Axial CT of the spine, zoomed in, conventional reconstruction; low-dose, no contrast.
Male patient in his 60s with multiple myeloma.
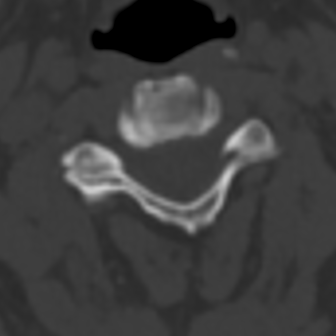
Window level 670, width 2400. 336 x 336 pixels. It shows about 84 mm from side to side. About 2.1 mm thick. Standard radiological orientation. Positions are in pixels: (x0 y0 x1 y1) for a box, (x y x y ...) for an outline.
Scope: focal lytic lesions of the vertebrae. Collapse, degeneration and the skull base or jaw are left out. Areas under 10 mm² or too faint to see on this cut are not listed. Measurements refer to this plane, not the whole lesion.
Region: cervical spine.
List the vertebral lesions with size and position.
No lytic lesion was outlined on this cut.